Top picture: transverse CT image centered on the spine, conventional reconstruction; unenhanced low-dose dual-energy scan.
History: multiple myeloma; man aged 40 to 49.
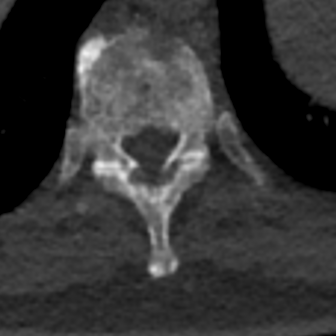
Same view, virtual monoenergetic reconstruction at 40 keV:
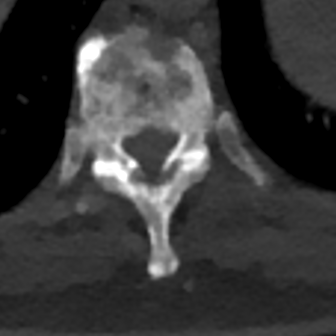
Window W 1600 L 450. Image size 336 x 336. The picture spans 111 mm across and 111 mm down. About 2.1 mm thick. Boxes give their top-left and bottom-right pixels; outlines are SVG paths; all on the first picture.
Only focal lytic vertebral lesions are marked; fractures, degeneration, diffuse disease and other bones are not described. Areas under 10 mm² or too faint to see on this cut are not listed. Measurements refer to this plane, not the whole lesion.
Thoracic spine.
Levels in the slice: T10 and T11.
The vertebra's cross-section is at x1=77 y1=28 x2=212 y2=174.
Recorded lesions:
1.3 x 0.9 cm osteolytic lesion, outline M150 37L176 38L179 53L173 54L169 63L155 60L151 56V51L142 44Z.
Total: one osteolytic lesion.